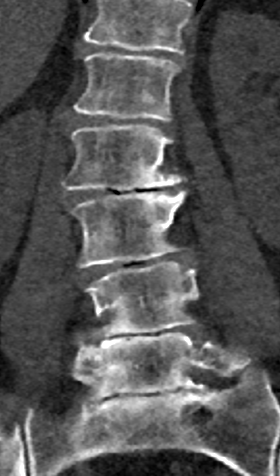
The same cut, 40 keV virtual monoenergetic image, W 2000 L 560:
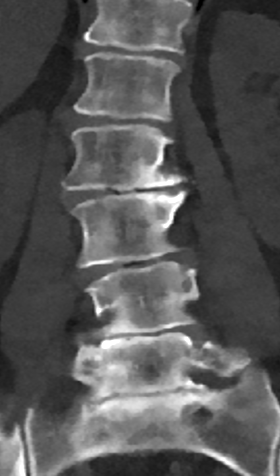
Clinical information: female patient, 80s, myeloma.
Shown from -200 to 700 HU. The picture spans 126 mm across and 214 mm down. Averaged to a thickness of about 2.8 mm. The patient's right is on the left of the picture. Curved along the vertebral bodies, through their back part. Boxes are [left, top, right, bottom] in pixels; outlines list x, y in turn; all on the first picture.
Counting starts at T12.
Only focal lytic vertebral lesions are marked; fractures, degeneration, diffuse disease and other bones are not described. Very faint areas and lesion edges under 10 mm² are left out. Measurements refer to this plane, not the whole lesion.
First image: spine CT, coronal reformat, conventional reconstruction; unenhanced low-dose dual-energy scan.
The image shows T12 to L5.
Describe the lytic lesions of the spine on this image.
No lytic lesion was outlined on this cut.